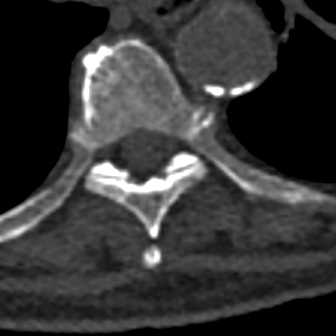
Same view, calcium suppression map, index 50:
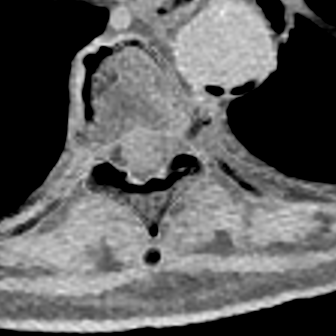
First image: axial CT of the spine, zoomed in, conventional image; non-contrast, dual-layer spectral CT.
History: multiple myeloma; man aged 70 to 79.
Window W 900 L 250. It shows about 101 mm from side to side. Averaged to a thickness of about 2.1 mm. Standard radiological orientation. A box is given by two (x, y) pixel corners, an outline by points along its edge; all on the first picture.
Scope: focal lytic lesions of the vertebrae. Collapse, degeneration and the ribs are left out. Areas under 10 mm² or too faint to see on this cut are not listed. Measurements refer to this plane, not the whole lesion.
Region: thoracic spine.
Vertebra: (82, 37)-(205, 238).
Findings:
No focal lytic lesion is marked on this image.